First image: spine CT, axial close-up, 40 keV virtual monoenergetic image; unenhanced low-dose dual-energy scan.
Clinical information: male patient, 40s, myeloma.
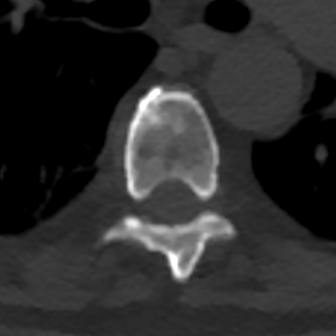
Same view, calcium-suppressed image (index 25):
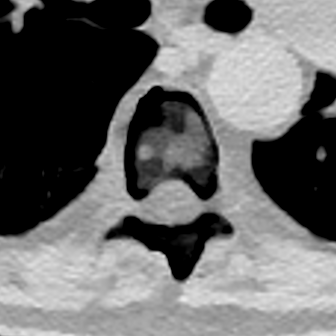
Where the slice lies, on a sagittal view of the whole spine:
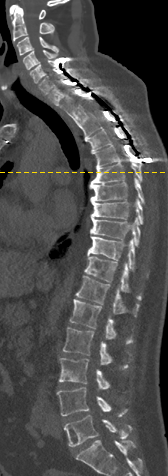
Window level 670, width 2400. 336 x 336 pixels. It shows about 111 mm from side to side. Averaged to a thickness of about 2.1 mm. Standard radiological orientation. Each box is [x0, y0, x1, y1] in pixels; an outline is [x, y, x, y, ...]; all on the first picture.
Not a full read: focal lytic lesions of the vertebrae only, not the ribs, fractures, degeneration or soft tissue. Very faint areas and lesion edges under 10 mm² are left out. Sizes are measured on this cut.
This is T6.
The vertebra's cross-section is at [104, 89, 233, 277].
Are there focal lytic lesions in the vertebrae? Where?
No lytic lesion was outlined on this cut.